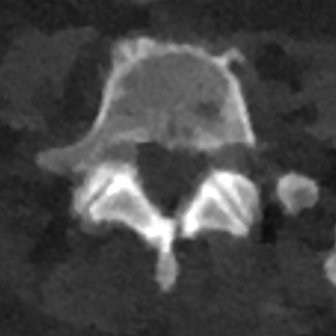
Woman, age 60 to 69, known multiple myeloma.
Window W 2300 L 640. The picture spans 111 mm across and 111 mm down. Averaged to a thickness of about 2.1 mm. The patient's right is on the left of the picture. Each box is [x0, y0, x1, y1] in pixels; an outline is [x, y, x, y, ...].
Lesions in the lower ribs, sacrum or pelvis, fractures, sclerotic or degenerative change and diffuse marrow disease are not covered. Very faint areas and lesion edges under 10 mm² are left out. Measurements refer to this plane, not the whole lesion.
Axial CT of the spine, zoomed in, 40 keV virtual monoenergetic image; non-contrast, dual-layer spectral CT.
The slice lies in the lumbar spine.
The slice passes through L5.
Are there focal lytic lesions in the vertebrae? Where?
- 8 by 6 mm lytic lesion, at [196, 101, 219, 118].